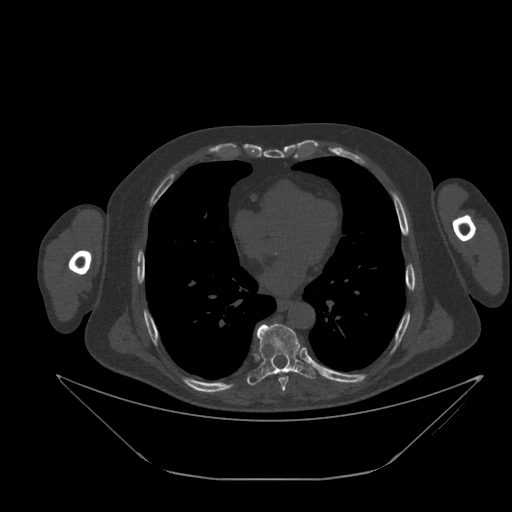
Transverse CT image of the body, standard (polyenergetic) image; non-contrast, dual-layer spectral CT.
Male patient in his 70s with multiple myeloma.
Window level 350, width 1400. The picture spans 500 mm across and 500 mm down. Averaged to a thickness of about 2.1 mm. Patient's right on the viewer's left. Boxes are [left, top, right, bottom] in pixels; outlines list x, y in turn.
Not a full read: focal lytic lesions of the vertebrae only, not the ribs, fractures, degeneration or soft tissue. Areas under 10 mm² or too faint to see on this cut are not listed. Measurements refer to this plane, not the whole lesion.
Thoracic spine.
Vertebra: [247, 324, 315, 384].
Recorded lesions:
| Finding | Size | Location |
|---|---|---|
| osteolytic lesion | 16 x 12 mm | [262, 343, 274, 358] |